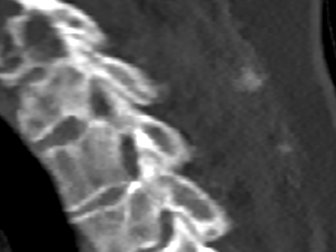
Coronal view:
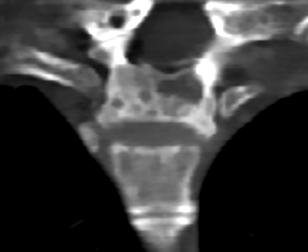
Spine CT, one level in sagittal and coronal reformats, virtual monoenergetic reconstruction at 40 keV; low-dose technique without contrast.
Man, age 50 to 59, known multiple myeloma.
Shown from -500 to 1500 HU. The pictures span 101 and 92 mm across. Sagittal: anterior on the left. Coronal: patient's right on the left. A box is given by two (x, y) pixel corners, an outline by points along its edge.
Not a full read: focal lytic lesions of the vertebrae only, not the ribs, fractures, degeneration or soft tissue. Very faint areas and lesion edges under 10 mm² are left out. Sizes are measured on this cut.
The pictures show the thoracic spine.
Centered on T3. Also in view: T1, T2, T4 and T5.
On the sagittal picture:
13 mm focal lytic lesion, at (27, 16)-(58, 53). Focal lytic lesion, 6 mm, at (37, 96)-(54, 112). Focal lytic lesion, 7 mm, at (56, 152)-(71, 174). Focal lytic lesion, 6 mm, at (131, 226)-(149, 236).
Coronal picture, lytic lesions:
Focal lytic lesion, 14 mm, at (157, 74)-(202, 103). Focal lytic lesion, 6 mm, at (121, 151)-(136, 171).
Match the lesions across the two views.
Sagittal (27, 16)-(58, 53) matches coronal (157, 74)-(202, 103); AP 9 mm, transverse 14 mm, craniocaudal 11 mm.
The lesion at (56, 152)-(71, 174) (sagittal) is the one at (121, 151)-(136, 171) (coronal): 5 mm front to back, 5 mm side to side, 7 mm tall.